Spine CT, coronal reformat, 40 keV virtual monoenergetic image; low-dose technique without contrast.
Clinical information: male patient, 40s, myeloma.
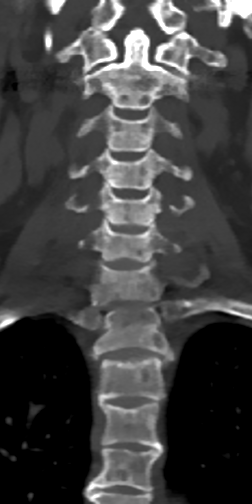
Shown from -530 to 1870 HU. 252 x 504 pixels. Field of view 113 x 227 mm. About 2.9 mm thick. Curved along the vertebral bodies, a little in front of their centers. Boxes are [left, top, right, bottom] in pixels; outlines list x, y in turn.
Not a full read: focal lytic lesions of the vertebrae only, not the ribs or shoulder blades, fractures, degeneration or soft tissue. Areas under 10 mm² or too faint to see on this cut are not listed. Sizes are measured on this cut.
Vertebrae in view: C1 to T5.
Recorded lesions:
| Label | Size on this cut | Position |
|---|---|---|
| focal osteolytic lesion | 9 x 6 mm | [135, 76, 154, 89] |
| focal osteolytic lesion | 4 x 3 mm | [141, 95, 149, 102] |
| focal osteolytic lesion | 5 x 3 mm | [143, 370, 149, 381] |
| focal osteolytic lesion | 6 x 4 mm | [117, 470, 125, 480] |
| focal osteolytic lesion | 7 x 6 mm | [130, 460, 144, 472] |